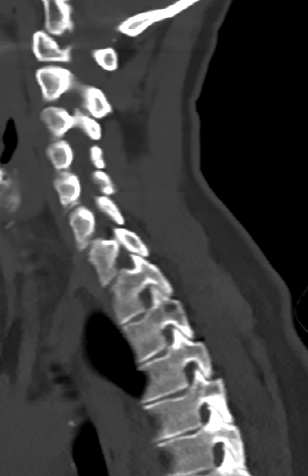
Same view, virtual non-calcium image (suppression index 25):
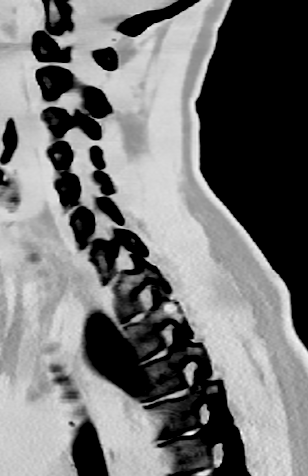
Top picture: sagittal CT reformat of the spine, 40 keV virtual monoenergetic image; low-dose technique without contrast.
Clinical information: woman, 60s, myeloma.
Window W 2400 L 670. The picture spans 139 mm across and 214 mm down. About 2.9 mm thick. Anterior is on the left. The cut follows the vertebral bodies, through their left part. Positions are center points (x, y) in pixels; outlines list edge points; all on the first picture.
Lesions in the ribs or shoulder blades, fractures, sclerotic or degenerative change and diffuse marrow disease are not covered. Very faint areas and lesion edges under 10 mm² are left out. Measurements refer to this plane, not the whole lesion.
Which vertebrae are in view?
Vertebrae in view: C1 to T6.
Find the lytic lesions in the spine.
No lytic lesion was outlined on this cut.